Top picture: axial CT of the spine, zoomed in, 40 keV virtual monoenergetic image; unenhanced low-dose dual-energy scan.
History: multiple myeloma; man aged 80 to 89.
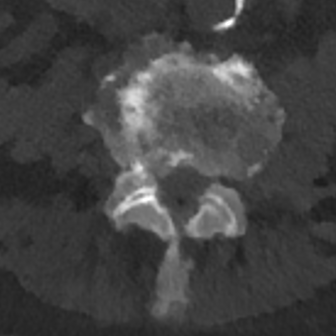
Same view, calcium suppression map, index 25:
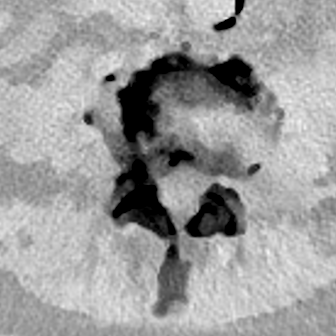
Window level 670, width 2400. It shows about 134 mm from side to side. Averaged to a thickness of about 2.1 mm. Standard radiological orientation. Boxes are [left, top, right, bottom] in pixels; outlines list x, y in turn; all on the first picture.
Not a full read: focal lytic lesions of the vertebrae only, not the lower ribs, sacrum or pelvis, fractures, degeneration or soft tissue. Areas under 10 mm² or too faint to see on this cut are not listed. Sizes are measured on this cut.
Lumbar spine.
Vertebra: [89, 45, 263, 309].
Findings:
No lytic lesion is recorded on this cut.